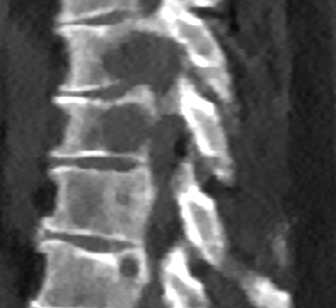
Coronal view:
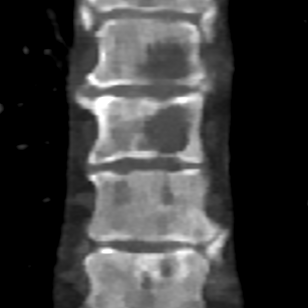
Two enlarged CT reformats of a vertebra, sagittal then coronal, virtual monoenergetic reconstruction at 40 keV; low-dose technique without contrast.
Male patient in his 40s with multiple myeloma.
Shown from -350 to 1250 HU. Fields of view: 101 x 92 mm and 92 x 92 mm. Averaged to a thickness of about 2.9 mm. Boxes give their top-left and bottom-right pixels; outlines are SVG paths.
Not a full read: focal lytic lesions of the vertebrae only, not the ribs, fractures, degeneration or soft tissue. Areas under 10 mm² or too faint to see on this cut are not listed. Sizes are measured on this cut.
Thoracic spine.
Centered on T7. Neighbors in view: T5, T6, T8 and T9.
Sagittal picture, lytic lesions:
[{"label": "osteolytic lesion", "size": "17 x 11 mm", "location": "outline M131 31L144 34L135 54L134 76L130 82H114L113 76L103 66L102 56L108 51L115 53L120 45L128 42L133 36Z"},
{"label": "osteolytic lesion", "size": "20 x 14 mm", "location": "x1=85 y1=105 x2=151 y2=152"},
{"label": "osteolytic lesion", "size": "5 x 4 mm", "location": "x1=116 y1=192 x2=129 y2=205"},
{"label": "osteolytic lesion", "size": "7 x 6 mm", "location": "x1=119 y1=255 x2=138 y2=278"}]
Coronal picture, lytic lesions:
[{"label": "osteolytic lesion", "size": "14 x 10 mm", "location": "x1=141 y1=44 x2=189 y2=82"},
{"label": "osteolytic lesion", "size": "18 x 13 mm", "location": "x1=138 y1=107 x2=189 y2=152"},
{"label": "osteolytic lesion", "size": "6 x 4 mm", "location": "x1=160 y1=186 x2=172 y2=204"},
{"label": "osteolytic lesion", "size": "5 x 4 mm", "location": "x1=160 y1=261 x2=172 y2=276"}]
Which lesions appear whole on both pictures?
The lesion at x1=102 y1=31 x2=144 y2=82 (sagittal) is the one at x1=141 y1=44 x2=189 y2=82 (coronal): 13 mm front to back, 14 mm side to side, 15 mm tall.
The lesion at x1=85 y1=105 x2=151 y2=152 (sagittal) is the one at x1=138 y1=107 x2=189 y2=152 (coronal): 20 mm front to back, 15 mm side to side, 14 mm tall.
The lesion at x1=116 y1=192 x2=129 y2=205 (sagittal) is the one at x1=160 y1=186 x2=172 y2=204 (coronal): 4 mm front to back, 4 mm side to side, 6 mm tall.
Sagittal x1=119 y1=255 x2=138 y2=278 matches coronal x1=160 y1=261 x2=172 y2=276; AP 6 mm, transverse 4 mm, craniocaudal 7 mm.